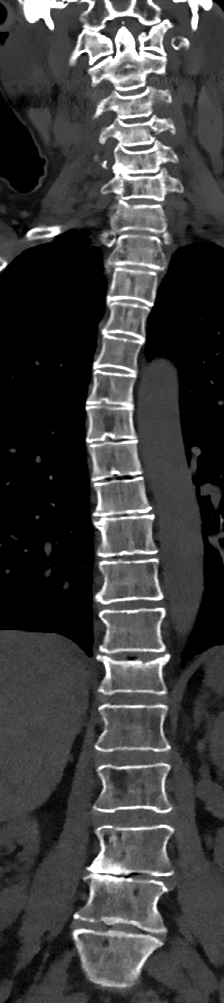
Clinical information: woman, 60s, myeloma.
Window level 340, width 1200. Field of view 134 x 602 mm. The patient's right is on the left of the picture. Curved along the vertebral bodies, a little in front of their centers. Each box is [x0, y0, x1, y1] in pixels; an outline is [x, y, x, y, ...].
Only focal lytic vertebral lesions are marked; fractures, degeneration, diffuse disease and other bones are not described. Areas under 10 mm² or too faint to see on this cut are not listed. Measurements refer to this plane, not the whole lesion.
Coronal reconstruction of a spine CT, monoenergetic 40 keV image; unenhanced low-dose dual-energy scan.
Levels shown: C1 to L5.
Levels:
C1: [69, 20, 188, 64]
C2: [89, 27, 165, 90]
C3: [95, 87, 170, 118]
C4: [100, 116, 175, 146]
C5: [102, 141, 177, 172]
C6: [101, 169, 183, 200]
C7: [110, 200, 166, 232]
T1: [108, 235, 166, 269]
T2: [107, 269, 157, 304]
T3: [102, 302, 148, 338]
T4: [94, 336, 141, 372]
T5: [88, 371, 134, 407]
T6: [87, 407, 134, 441]
T7: [90, 441, 140, 479]
T8: [94, 478, 150, 515]
T9: [95, 516, 156, 556]
T10: [96, 559, 162, 602]
T11: [100, 608, 165, 652]
T12: [97, 655, 169, 693]
L1: [94, 704, 169, 751]
L2: [93, 763, 172, 811]
L3: [88, 825, 173, 874]
L4: [75, 875, 166, 931]
L5: [73, 930, 161, 985]
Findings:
| Label | Size on this cut | Position |
|---|---|---|
| focal osteolytic lesion | 12 x 7 mm | [115, 62, 134, 74] |
| focal osteolytic lesion | 6 x 3 mm | [141, 96, 148, 101] |
| focal osteolytic lesion | 9 x 6 mm | [123, 183, 133, 196] |
| focal osteolytic lesion | 8 x 4 mm | [114, 252, 126, 259] |
| focal osteolytic lesion | 8 x 6 mm | [153, 251, 162, 261] |
| focal osteolytic lesion | 8 x 5 mm | [97, 389, 108, 397] |
| focal osteolytic lesion | 11 x 8 mm | [103, 415, 115, 430] |
| focal osteolytic lesion | 11 x 5 mm | [136, 533, 144, 548] |
| focal osteolytic lesion | 6 x 4 mm | [147, 564, 153, 572] |
| focal osteolytic lesion | 16 x 6 mm | [149, 718, 159, 743] |
| focal osteolytic lesion | 18 x 12 mm | [111, 770, 130, 797] |
| focal osteolytic lesion | 6 x 4 mm | [104, 834, 110, 843] |